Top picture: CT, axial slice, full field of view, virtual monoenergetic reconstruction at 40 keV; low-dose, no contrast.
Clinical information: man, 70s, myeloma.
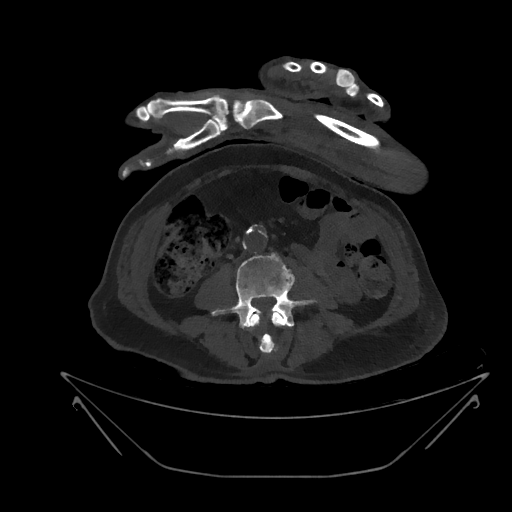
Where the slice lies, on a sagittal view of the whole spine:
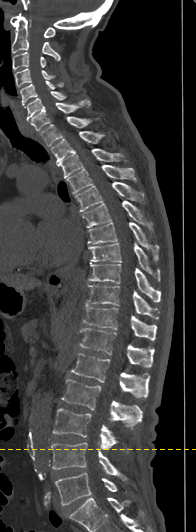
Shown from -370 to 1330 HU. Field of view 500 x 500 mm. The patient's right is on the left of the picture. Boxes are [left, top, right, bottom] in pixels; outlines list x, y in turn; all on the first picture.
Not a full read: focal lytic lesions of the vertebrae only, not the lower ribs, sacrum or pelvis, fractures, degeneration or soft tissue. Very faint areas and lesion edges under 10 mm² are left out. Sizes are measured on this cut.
Levels in the slice: L3 and L4.
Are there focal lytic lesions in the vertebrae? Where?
No lytic lesion is recorded on this cut.